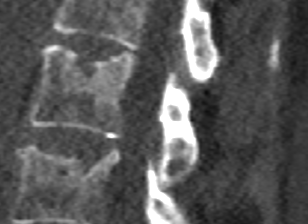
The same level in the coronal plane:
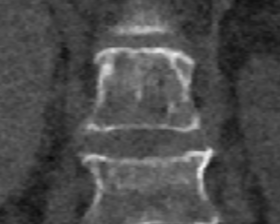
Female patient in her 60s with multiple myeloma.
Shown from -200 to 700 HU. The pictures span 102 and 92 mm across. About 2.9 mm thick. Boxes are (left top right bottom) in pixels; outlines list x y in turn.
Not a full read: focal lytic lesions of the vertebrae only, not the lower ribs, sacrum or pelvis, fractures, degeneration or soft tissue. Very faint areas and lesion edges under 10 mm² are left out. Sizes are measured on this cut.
Sagittal and coronal CT close-ups of one vertebra, conventional reconstruction; non-contrast, dual-layer spectral CT.
Region: thoracic and lumbar spine.
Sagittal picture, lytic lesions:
13 by 6 mm focal osteolytic lesion, seen as 2 separate areas, of which the first was measured, (36 89 64 121) and (51 64 59 84); about 70 HU inside. 8 by 6 mm focal osteolytic lesion, at (35 189 56 208).
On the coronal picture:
5 by 3 mm focal osteolytic lesion, at (114 56 128 66). 12 by 8 mm focal osteolytic lesion, seen as 2 separate areas, of which the first was measured, (141 87 167 117) and (152 65 172 87); about 60 HU inside. 6 by 4 mm focal osteolytic lesion, at (147 192 165 206). Focal osteolytic lesion, 6 by 3 mm, at (180 195 197 206).
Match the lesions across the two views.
Sagittal (35 189 56 208) matches coronal (147 192 165 206); AP 7 mm, transverse 6 mm, craniocaudal 6 mm.